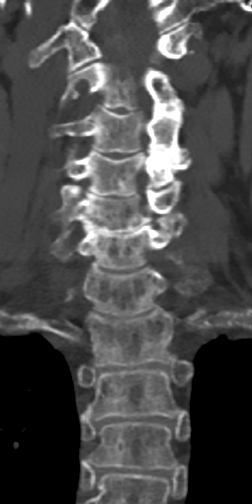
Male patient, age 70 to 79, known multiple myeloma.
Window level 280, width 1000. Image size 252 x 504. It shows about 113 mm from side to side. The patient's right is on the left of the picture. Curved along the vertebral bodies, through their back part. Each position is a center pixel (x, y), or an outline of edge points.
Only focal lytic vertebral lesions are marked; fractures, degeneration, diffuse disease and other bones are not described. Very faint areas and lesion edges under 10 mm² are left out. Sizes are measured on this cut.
Coronal CT reformat of the spine, monoenergetic 80 keV image; low-dose technique without contrast.
The image shows C1 to T4.
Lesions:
0.5 x 0.4 cm focal osteolytic lesion, at center (113, 250).
1.1 x 0.8 cm focal osteolytic lesion, at center (108, 291).
0.7 x 0.4 cm focal osteolytic lesion, at center (138, 287).
0.7 x 0.6 cm focal osteolytic lesion, at center (155, 326).
0.6 x 0.2 cm focal osteolytic lesion, at center (104, 387).
0.5 x 0.3 cm focal osteolytic lesion, at center (106, 497).